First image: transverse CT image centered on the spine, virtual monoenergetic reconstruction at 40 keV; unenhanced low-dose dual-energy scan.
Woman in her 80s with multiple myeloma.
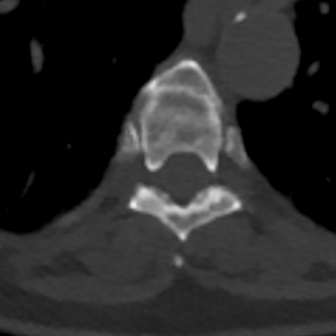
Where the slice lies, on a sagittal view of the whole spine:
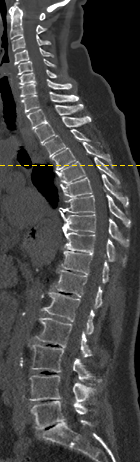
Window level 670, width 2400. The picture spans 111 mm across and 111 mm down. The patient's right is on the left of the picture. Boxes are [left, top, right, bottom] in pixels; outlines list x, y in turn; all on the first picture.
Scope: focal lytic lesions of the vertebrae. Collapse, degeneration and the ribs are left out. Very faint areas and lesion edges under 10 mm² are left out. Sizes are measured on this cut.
Levels in the slice: T5 and T6.
The vertebra's cross-section is at [129, 103, 240, 239].
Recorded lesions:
No lytic lesion is recorded on this cut.